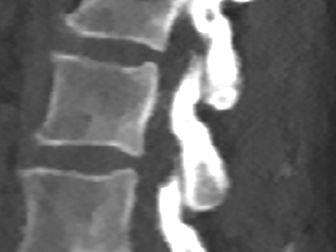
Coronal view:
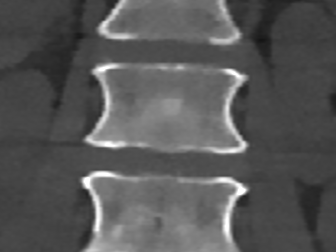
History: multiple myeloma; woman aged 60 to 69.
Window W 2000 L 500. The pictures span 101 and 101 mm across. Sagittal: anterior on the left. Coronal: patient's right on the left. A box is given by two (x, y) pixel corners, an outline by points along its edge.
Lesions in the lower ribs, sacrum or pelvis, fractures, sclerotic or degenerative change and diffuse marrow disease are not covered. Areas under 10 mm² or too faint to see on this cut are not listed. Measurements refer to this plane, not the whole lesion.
Spine CT, one level in sagittal and coronal reformats, monoenergetic 40 keV image; low-dose technique without contrast.
Region: lumbar spine.
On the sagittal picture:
No lytic lesion was outlined on this cut.
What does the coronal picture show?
No lytic lesion was outlined on this cut.